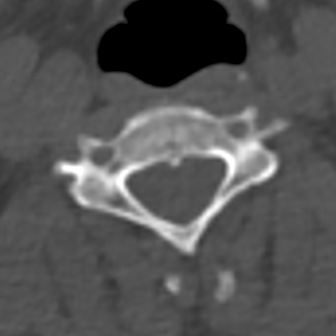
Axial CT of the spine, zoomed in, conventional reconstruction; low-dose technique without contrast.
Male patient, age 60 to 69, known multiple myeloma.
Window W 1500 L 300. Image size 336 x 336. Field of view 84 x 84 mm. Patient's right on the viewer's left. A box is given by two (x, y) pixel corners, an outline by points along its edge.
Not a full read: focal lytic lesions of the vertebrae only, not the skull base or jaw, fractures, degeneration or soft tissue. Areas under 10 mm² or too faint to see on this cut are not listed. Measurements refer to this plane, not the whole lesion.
The slice lies in the cervical spine.
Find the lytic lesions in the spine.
No focal lytic lesion is marked on this image.